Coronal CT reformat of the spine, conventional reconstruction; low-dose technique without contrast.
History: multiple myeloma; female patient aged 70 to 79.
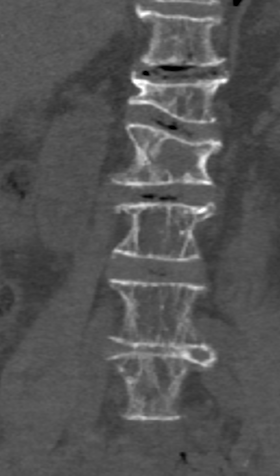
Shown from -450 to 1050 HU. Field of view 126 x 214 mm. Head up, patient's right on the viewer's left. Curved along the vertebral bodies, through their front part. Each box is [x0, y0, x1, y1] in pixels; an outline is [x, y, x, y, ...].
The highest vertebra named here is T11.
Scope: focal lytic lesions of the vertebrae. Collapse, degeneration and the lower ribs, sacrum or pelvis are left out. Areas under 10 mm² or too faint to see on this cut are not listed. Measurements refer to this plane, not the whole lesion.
The image shows T11 to L5.
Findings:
Focal lytic lesion, 6 x 2 mm, at [153, 96, 166, 100]. Focal lytic lesion, 13 x 7 mm, in 2 parts (size of the first), [189, 89, 204, 117] and [177, 96, 187, 114]. Focal lytic lesion, 19 x 16 mm, at [155, 140, 197, 176]. Focal lytic lesion, 28 x 20 mm, outline [146, 209, 153, 211, 165, 209, 167, 227, 170, 226, 172, 210, 178, 213, 176, 216, 178, 218, 191, 217, 191, 222, 178, 232, 180, 237, 185, 238, 180, 250, 171, 250, 169, 253, 152, 251, 143, 253, 139, 249, 138, 220, 140, 213]. 29 x 23 mm focal lytic lesion, outline [136, 287, 170, 287, 177, 293, 184, 288, 191, 292, 183, 303, 182, 312, 176, 315, 174, 333, 167, 334, 168, 328, 165, 325, 159, 328, 159, 332, 153, 338, 140, 332, 136, 321, 140, 316, 136, 311, 138, 302, 134, 297]. Focal lytic lesion, 12 x 7 mm, in 3 parts (size of the first), [153, 357, 169, 381], [136, 383, 159, 401] and [125, 360, 138, 375].
In all, six focal lytic lesions on this image. Largest: 29 x 23 mm.